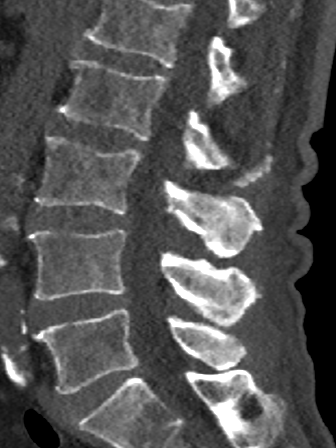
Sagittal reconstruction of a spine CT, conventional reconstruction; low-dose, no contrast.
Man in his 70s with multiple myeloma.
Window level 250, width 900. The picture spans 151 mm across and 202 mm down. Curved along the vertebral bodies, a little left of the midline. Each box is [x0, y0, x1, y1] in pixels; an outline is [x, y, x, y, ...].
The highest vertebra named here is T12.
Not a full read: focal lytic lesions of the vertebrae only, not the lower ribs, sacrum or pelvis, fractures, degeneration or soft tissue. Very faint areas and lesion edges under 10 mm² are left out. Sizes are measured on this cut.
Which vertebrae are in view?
Vertebrae in view: T12 to L5.
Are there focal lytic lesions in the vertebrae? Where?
1.2 x 0.7 cm focal osteolytic lesion, at [103, 16, 119, 42].